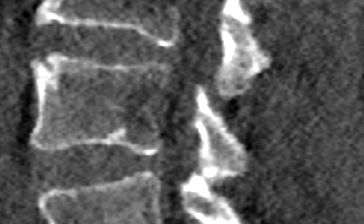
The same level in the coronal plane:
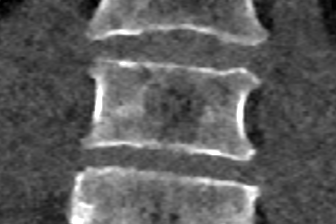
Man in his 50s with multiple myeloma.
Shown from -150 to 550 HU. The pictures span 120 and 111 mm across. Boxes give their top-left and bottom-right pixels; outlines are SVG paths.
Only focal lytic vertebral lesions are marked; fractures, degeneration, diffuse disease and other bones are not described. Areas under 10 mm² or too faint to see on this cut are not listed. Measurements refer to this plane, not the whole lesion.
Sagittal and coronal CT close-ups of one vertebra, conventional reconstruction; low-dose technique without contrast.
Region: lumbar spine.
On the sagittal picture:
| Label | Size on this cut | Position |
|---|---|---|
| focal lytic lesion | 16 by 11 mm, attenuation near 10 HU | x1=120 y1=85 x2=153 y2=132 |
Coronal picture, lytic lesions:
| Finding | Size | Location |
|---|---|---|
| focal lytic lesion | 17 by 12 mm, attenuation near 20 HU | x1=161 y1=89 x2=198 y2=133 |
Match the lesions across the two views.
The lesion at x1=120 y1=85 x2=153 y2=132 (sagittal) is the one at x1=161 y1=89 x2=198 y2=133 (coronal): 11 mm front to back, 12 mm side to side, 16 mm tall.